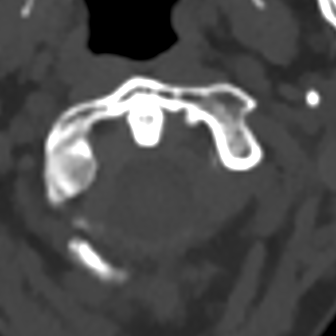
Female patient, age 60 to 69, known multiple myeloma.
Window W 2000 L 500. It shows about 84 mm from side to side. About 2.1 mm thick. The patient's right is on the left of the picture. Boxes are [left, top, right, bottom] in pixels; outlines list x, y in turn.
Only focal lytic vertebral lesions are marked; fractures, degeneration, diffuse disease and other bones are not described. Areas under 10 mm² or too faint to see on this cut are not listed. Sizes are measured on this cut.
Transverse CT image centered on the spine, monoenergetic 40 keV image; unenhanced low-dose dual-energy scan.
The slice cuts parts of C1 and C2.
C1 lies at [45, 76, 263, 203].
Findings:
No lytic lesion is recorded on this cut.